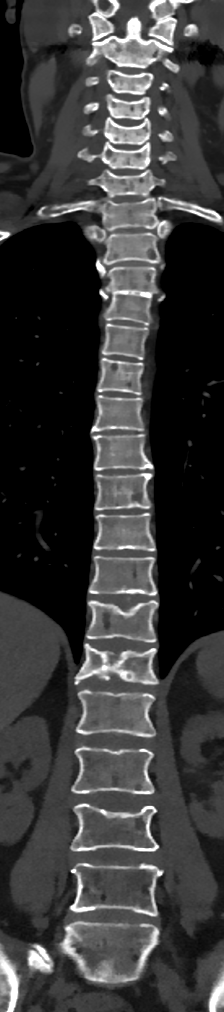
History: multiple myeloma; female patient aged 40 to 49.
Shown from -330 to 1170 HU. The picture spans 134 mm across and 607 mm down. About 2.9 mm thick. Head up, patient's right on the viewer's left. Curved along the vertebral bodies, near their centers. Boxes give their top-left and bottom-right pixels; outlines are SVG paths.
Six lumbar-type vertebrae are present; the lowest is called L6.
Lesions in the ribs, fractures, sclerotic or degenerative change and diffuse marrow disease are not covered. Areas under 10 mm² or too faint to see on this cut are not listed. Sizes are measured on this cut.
Coronal reconstruction of a spine CT, virtual monoenergetic reconstruction at 40 keV; low-dose technique without contrast.
The image shows C1 to L6.
Lesions:
[{"label": "osteolytic lesion", "size": "6 x 4 mm", "location": "x1=105 y1=149 x2=112 y2=157"},
{"label": "osteolytic lesion", "size": "7 x 4 mm", "location": "x1=148 y1=247 x2=155 y2=258"},
{"label": "osteolytic lesion", "size": "6 x 3 mm", "location": "x1=145 y1=273 x2=150 y2=281"},
{"label": "osteolytic lesion", "size": "6 x 3 mm", "location": "x1=136 y1=343 x2=140 y2=353"},
{"label": "osteolytic lesion", "size": "5 x 4 mm", "location": "x1=110 y1=363 x2=117 y2=370"},
{"label": "osteolytic lesion", "size": "13 x 7 mm", "location": "x1=131 y1=481 x2=142 y2=502"},
{"label": "osteolytic lesion", "size": "12 x 5 mm", "location": "x1=102 y1=611 x2=110 y2=631"},
{"label": "osteolytic lesion", "size": "7 x 5 mm", "location": "x1=112 y1=776 x2=119 y2=785"},
{"label": "osteolytic lesion", "size": "8 x 6 mm", "location": "x1=135 y1=819 x2=145 y2=829"},
{"label": "osteolytic lesion", "size": "5 x 4 mm", "location": "x1=83 y1=886 x2=89 y2=893"},
{"label": "osteolytic lesion", "size": "5 x 3 mm", "location": "x1=142 y1=888 x2=148 y2=893"}]